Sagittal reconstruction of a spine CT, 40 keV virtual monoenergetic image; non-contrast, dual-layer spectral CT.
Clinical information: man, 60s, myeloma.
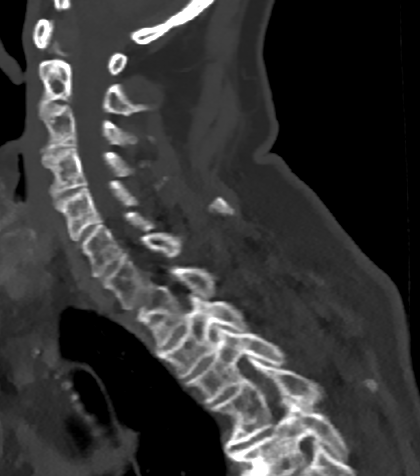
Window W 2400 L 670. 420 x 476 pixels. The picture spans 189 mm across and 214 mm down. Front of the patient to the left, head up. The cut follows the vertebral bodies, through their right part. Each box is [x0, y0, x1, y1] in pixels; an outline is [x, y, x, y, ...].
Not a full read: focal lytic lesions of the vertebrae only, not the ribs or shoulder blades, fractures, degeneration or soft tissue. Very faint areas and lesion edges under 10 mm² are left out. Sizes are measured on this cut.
The image shows C1 to T6.
Lesions:
- 5 by 4 mm lytic lesion, at [53, 82, 62, 92].
- 7 by 4 mm lytic lesion, at [55, 115, 69, 126].
- 11 by 3 mm lytic lesion, at [92, 240, 102, 262].
- 9 by 6 mm lytic lesion, in 2 parts (size of the first), [116, 279, 134, 294] and [118, 268, 130, 277].
- 8 by 4 mm lytic lesion, at [152, 291, 162, 306].
- 7 by 3 mm lytic lesion, at [174, 353, 186, 363].
- 5 by 3 mm lytic lesion, at [185, 342, 194, 348].
- 6 by 2 mm lytic lesion, at [194, 322, 199, 335].
- 7 by 5 mm lytic lesion, at [203, 376, 218, 390].
- 13 by 10 mm lytic lesion, at [235, 392, 260, 414].